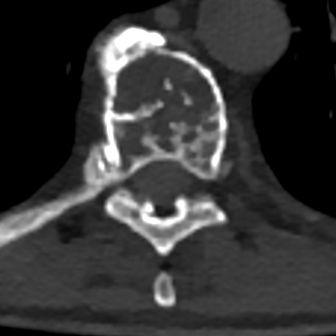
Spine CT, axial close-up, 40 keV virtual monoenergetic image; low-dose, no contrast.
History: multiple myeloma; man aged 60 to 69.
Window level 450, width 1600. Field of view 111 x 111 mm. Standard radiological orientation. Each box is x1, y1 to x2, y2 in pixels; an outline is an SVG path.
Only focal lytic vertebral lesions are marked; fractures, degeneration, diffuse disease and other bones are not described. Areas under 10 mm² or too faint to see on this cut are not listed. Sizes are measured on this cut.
Region: thoracic spine.
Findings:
[{"label": "lytic lesion", "size": "41 mm", "location": "seen as 2 separate areas, of which the first was measured, outline M149 52L187 63L209 84L213 102L201 120L216 126L206 130L194 125L195 138L185 142L182 138L189 125L170 122V151L159 146L156 134L145 132L142 144L148 152L134 155L124 169L117 142L125 132L122 124L150 116L163 102L158 99L131 113H118L113 108L116 80L127 65Z and x1=202 y1=143 x2=213 y2=157"}]